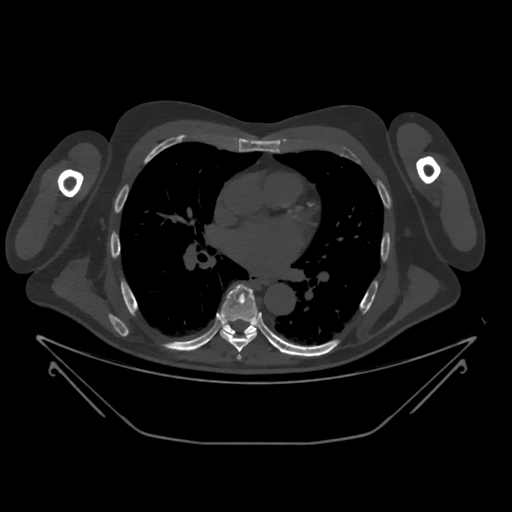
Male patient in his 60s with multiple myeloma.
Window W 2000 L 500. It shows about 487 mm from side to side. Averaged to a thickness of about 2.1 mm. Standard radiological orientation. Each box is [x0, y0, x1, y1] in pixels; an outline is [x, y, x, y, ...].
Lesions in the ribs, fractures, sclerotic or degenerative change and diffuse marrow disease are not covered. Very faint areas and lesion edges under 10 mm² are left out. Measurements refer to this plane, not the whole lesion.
Transverse CT image of the body, monoenergetic 40 keV image; low-dose, no contrast.
Region: thoracic spine.
The vertebra's cross-section is at [220, 285, 257, 350].
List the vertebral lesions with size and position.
13 mm focal lytic lesion, seen as 2 separate areas, of which the first was measured, [236, 289, 248, 298] and [229, 294, 238, 308].
Summary: one focal lytic lesion.